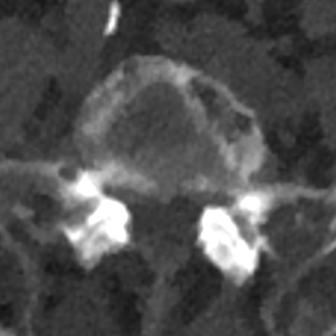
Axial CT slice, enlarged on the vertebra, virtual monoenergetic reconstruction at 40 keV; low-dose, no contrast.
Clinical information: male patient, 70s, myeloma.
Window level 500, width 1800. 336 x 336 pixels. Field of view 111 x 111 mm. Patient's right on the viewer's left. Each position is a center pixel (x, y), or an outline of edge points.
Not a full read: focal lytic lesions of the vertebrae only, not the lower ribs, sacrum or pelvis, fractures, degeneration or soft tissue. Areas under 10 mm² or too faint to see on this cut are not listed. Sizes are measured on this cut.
Region: lumbar spine.
This is L5.
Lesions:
Lytic lesion, 14 x 6 mm, outline (192, 83) (203, 85) (216, 94) (215, 102) (220, 110) (217, 116) (211, 114) (200, 97) (192, 92). 6 x 5 mm lytic lesion, at center (241, 122).
Summary: two lytic lesions. Largest: 14 x 6 mm.